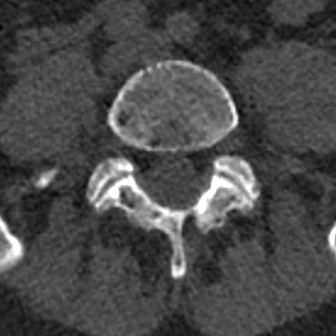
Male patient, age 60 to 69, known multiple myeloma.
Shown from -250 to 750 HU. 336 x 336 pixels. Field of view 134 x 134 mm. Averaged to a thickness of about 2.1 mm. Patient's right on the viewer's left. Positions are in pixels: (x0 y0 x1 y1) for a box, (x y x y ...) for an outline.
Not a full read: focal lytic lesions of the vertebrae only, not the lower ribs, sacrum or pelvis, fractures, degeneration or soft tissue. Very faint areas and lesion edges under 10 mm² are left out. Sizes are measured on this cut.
Axial CT of the spine, zoomed in, standard (polyenergetic) image; low-dose technique without contrast.
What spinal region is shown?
The slice lies in the lumbar spine.
The slice cuts parts of L4 and L5.
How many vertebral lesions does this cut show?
Two lytic lesions.
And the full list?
- 0.5 x 0.4 cm lytic lesion, at (118 112 129 124).
- 0.5 x 0.3 cm lytic lesion, at (150 139 161 145).